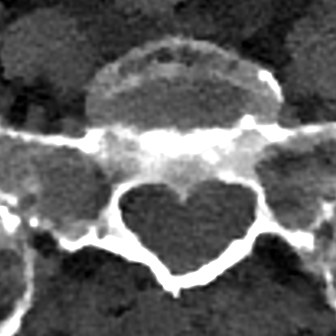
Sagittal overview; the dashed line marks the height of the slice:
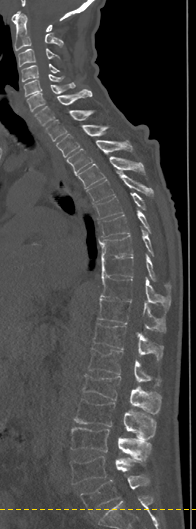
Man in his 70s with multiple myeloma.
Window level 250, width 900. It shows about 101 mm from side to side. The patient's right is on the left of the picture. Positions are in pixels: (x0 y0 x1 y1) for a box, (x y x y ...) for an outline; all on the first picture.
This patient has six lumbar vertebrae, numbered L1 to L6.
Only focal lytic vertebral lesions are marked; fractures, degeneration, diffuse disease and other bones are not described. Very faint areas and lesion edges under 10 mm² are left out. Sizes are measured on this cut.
First image: transverse CT image centered on the spine, 40 keV virtual monoenergetic image; low-dose, no contrast.
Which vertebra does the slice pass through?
This is L6.
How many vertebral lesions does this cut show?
One focal osteolytic lesion.
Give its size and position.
Focal osteolytic lesion, 6 mm, seen as 2 separate areas, of which the first was measured, (154 47 172 62) and (184 49 199 65).